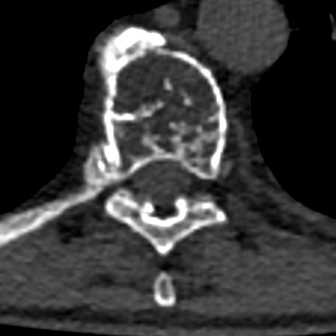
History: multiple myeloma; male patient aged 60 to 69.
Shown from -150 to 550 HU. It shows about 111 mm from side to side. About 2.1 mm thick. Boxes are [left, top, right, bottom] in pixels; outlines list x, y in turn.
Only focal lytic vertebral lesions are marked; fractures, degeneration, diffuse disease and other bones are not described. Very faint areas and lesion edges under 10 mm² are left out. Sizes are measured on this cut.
Axial CT of the spine, zoomed in, standard (polyenergetic) image; non-contrast, dual-layer spectral CT.
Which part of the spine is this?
Region: thoracic spine.
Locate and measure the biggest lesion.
- 41 x 33 mm osteolytic lesion, in 2 parts (size of the first), outline [149, 52, 187, 63, 209, 84, 213, 102, 201, 120, 216, 126, 206, 130, 194, 125, 195, 138, 185, 142, 182, 138, 189, 125, 170, 122, 170, 151, 159, 146, 156, 134, 145, 132, 142, 144, 148, 152, 134, 155, 124, 169, 117, 142, 125, 132, 122, 124, 150, 116, 163, 102, 158, 99, 131, 113, 118, 113, 113, 108, 116, 80, 127, 65] and [202, 143, 213, 157]; about 0 HU inside.